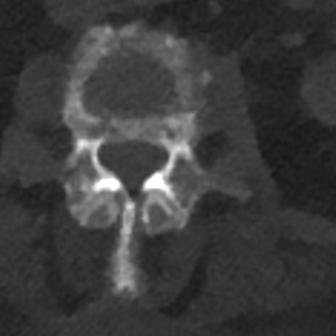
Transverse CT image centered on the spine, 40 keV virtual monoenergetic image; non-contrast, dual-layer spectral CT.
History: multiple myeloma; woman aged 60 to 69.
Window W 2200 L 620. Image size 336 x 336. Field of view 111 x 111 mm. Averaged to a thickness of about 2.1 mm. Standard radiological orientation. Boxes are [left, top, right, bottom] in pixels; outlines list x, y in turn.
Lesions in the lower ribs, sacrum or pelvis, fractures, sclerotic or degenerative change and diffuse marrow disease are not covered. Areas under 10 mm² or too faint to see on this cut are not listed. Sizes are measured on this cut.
Region: lumbar spine.
The slice cuts parts of L2 and L3.
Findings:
No focal lytic lesion is marked on this image.